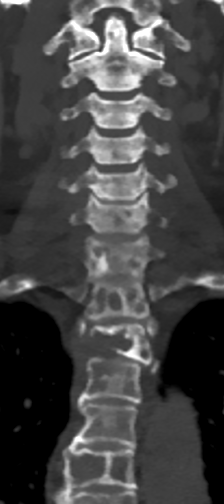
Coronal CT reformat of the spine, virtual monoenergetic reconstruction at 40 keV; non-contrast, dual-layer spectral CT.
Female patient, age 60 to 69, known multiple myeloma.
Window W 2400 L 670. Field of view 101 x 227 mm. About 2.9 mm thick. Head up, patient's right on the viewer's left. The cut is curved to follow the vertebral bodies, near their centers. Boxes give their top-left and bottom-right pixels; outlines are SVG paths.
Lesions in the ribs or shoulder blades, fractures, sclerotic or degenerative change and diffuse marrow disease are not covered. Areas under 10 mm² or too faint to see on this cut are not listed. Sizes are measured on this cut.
Vertebrae in view: C1 to T6.
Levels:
C1: x1=43 y1=17 x2=189 y2=59
C2: x1=60 y1=16 x2=176 y2=90
C3: x1=60 y1=92 x2=170 y2=128
C4: x1=63 y1=128 x2=170 y2=164
C5: x1=64 y1=163 x2=176 y2=200
C6: x1=71 y1=193 x2=166 y2=233
C7: x1=84 y1=236 x2=162 y2=277
T1: x1=84 y1=282 x2=148 y2=319
T2: x1=91 y1=324 x2=152 y2=363
T3: x1=80 y1=357 x2=142 y2=402
T4: x1=71 y1=403 x2=136 y2=446
T5: x1=64 y1=447 x2=135 y2=488
T6: x1=56 y1=489 x2=135 y2=503
Recorded lesions:
8 mm focal lytic lesion, at x1=65 y1=32 x2=74 y2=47. Focal lytic lesion, 13 mm, seen as 2 separate areas, of which the first was measured, x1=95 y1=288 x2=120 y2=309 and x1=128 y1=290 x2=135 y2=304. 17 mm focal lytic lesion, at x1=95 y1=331 x2=131 y2=349. 13 mm focal lytic lesion, seen as 2 separate areas, of which the first was measured, x1=89 y1=364 x2=108 y2=391 and x1=123 y1=382 x2=134 y2=394. Focal lytic lesion, 10 mm, at x1=117 y1=411 x2=129 y2=431. 17 mm focal lytic lesion, seen as 2 separate areas, of which the first was measured, x1=71 y1=454 x2=104 y2=481 and x1=110 y1=457 x2=127 y2=479.
Summary: six focal lytic lesions.